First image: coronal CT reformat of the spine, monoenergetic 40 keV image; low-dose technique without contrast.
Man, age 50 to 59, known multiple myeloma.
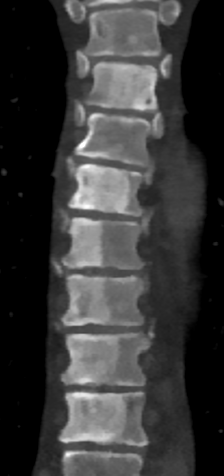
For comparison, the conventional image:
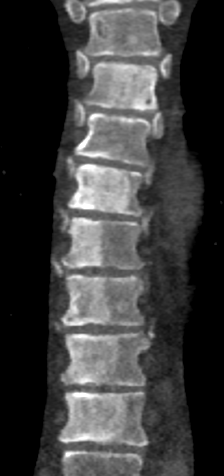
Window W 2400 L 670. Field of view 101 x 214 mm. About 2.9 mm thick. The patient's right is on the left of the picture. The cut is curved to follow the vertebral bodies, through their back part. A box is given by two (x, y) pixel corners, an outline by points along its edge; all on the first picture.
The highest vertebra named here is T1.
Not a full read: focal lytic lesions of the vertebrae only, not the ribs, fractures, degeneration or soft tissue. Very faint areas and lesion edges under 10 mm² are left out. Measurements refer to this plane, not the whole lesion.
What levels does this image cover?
The image shows T1 to T10.
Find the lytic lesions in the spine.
- Focal osteolytic lesion, 6 x 3 mm, at (96, 22)-(103, 35).